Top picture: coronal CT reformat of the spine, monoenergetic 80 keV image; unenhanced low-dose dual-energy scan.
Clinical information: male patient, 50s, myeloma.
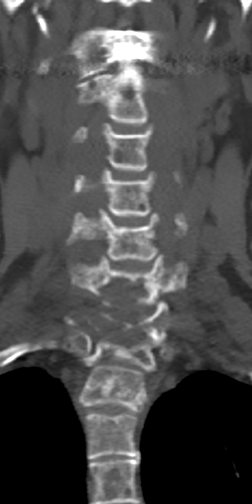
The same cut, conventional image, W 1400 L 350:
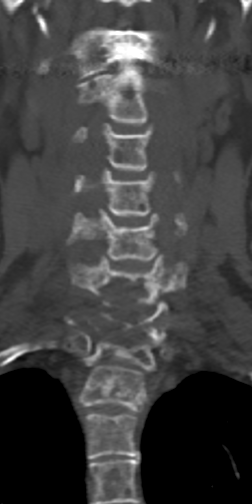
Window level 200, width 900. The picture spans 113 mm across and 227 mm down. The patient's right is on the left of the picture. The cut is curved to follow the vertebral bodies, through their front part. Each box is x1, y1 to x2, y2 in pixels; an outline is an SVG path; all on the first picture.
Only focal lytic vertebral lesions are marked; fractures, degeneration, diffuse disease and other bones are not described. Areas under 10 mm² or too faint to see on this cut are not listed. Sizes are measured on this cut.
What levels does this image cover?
Vertebrae in view: C1 to T4.
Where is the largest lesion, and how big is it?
Focal lytic lesion, 28 mm, seen as 3 separate areas, of which the first was measured, outline M114 278H126L131 282L140 278L143 280L147 295L138 297L137 303L154 306V311L139 319L137 325L142 331L140 335H131L135 326L129 322L120 321L108 310L111 303L103 298L101 287Z, x1=90 y1=328 x2=106 y2=341 and x1=136 y1=351 x2=147 y2=361.
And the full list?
- Focal lytic lesion, 6 mm, at x1=122 y1=86 x2=134 y2=99.
- Focal lytic lesion, 7 mm, at x1=114 y1=150 x2=128 y2=162.
- Focal lytic lesion, 28 mm, seen as 3 separate areas, of which the first was measured, outline M114 278H126L131 282L140 278L143 280L147 295L138 297L137 303L154 306V311L139 319L137 325L142 331L140 335H131L135 326L129 322L120 321L108 310L111 303L103 298L101 287Z, x1=90 y1=328 x2=106 y2=341 and x1=136 y1=351 x2=147 y2=361.
- Focal lytic lesion, 6 mm, seen as 2 separate areas, of which the first was measured, x1=88 y1=389 x2=100 y2=397 and x1=97 y1=370 x2=110 y2=378.
- Focal lytic lesion, 14 mm, outline M125 371L134 375L135 380L138 382L139 390L133 392L126 386L125 382L122 381L119 390L114 395H110L114 386V380H124L127 377Z.
- Focal lytic lesion, 15 mm, at x1=103 y1=468 x2=121 y2=499.